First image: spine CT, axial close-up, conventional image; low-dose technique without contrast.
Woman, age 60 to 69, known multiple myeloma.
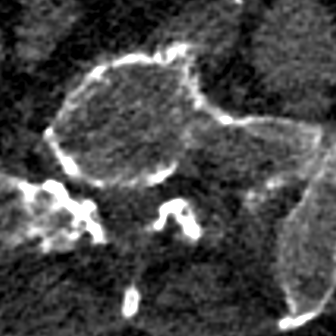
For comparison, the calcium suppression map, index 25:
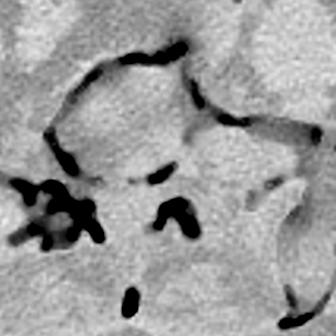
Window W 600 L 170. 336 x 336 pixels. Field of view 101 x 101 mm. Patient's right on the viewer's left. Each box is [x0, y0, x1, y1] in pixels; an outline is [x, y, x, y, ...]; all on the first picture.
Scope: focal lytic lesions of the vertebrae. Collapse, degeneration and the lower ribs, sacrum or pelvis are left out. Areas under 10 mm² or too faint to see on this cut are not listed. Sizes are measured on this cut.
The slice lies in the lumbar spine.
The vertebra's cross-section is at [53, 45, 209, 178].
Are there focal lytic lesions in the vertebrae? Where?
| Finding | Size | Location |
|---|---|---|
| lytic lesion | 10 x 6 mm | outline [162, 139, 171, 143, 171, 147, 165, 151, 165, 156, 152, 163, 145, 163, 144, 154, 148, 146] |